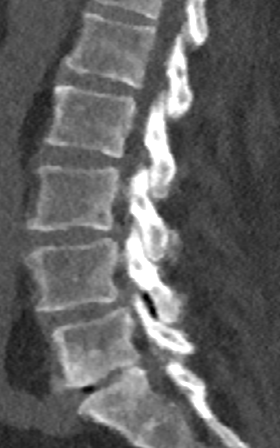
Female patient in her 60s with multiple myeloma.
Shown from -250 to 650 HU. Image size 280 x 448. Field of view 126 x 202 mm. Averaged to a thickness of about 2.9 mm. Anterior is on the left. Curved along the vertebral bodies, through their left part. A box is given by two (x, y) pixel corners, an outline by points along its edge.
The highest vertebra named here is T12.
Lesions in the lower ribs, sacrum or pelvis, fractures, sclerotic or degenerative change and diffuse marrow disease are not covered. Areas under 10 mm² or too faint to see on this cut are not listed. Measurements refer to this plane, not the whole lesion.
Sagittal CT reformat of the spine, virtual monoenergetic reconstruction at 80 keV; low-dose, no contrast.
Levels shown: T12 to L5.
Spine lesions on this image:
Focal lytic lesion, 6 mm, at (98, 337)-(106, 349).
Total: one focal lytic lesion.